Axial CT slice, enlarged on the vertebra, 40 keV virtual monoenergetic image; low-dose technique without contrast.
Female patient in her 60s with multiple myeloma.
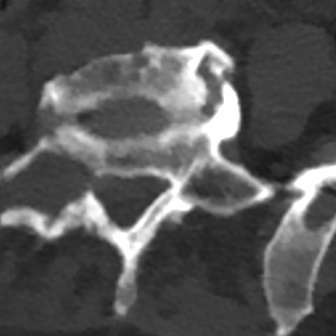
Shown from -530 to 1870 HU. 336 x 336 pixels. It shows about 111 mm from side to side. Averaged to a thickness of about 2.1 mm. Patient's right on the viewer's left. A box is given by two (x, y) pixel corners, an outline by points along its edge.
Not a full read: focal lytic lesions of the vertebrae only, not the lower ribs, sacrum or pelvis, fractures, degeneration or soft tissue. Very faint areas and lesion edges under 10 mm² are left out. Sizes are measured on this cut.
Region: lumbar spine.
Lesions:
10 by 4 mm osteolytic lesion, at (108, 155)-(139, 166).
In all, one osteolytic lesion on this image.